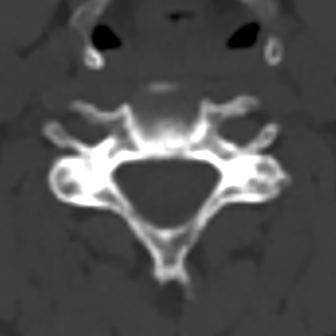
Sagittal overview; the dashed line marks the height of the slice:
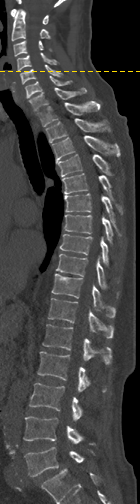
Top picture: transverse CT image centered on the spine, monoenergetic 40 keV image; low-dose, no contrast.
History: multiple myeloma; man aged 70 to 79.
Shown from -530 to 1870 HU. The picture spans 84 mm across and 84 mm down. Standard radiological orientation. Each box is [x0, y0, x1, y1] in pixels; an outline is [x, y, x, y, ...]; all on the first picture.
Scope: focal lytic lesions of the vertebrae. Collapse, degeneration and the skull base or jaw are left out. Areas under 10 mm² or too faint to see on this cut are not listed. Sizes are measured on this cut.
This is C5.
C5 lies at [43, 97, 287, 281].
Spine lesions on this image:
No lytic lesion is recorded on this cut.